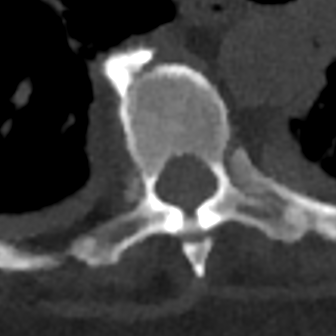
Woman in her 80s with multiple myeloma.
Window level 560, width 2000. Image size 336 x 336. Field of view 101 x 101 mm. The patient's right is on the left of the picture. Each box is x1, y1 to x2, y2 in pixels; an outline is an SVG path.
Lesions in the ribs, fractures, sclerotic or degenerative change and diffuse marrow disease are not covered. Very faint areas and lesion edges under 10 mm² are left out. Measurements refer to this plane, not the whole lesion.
Axial CT of the spine, zoomed in, monoenergetic 40 keV image; low-dose technique without contrast.
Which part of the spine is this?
Thoracic spine.
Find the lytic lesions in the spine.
No lytic lesion was outlined on this cut.